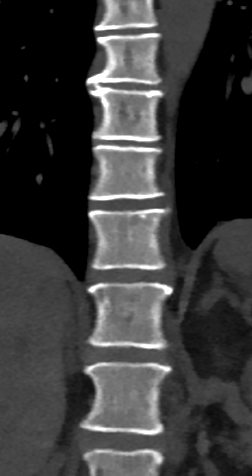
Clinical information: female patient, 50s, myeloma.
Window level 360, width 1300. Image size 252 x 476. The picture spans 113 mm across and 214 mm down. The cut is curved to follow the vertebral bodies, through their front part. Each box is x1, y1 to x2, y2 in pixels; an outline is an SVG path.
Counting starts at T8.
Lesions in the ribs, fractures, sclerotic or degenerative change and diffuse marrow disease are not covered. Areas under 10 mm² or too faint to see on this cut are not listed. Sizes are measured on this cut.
Spine CT, coronal reformat, virtual monoenergetic reconstruction at 40 keV; low-dose, no contrast.
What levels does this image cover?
Vertebrae in view: T8 to L3.
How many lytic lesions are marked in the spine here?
Two focal lytic lesions.
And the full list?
0.7 x 0.3 cm focal lytic lesion, at x1=124 y1=48 x2=131 y2=63.
1.2 x 0.7 cm focal lytic lesion, at x1=118 y1=101 x2=140 y2=123.